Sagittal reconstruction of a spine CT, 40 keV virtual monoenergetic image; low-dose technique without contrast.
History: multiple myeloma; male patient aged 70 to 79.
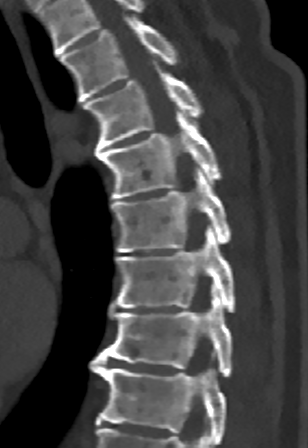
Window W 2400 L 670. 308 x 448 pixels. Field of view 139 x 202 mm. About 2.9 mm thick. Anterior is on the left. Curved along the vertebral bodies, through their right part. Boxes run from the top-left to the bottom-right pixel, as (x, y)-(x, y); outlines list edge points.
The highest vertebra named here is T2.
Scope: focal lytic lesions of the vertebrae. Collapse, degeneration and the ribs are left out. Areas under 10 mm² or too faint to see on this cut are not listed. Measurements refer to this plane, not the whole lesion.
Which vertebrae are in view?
The image shows T2 to T10.
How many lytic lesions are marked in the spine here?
Two focal osteolytic lesions.
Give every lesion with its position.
- Focal osteolytic lesion, 0.5 x 0.4 cm, at (142, 170)-(150, 179).
- Focal osteolytic lesion, 0.5 x 0.4 cm, at (131, 346)-(139, 355).